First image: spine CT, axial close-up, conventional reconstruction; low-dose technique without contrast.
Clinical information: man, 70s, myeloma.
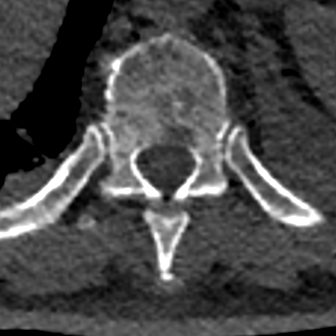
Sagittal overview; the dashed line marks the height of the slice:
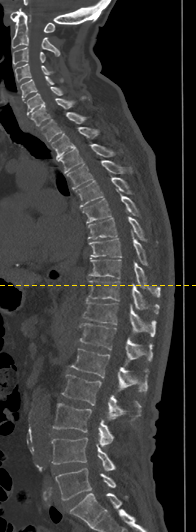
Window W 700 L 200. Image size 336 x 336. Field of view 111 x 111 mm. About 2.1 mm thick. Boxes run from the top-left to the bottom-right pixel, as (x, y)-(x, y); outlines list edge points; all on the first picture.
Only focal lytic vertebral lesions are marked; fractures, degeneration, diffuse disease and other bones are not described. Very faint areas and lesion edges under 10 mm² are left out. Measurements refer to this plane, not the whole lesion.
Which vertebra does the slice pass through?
Levels in the slice: T9 and T10.
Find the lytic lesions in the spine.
1.1 x 0.6 cm focal osteolytic lesion, at (149, 43)-(180, 60).
0.7 x 0.5 cm focal osteolytic lesion, at (155, 96)-(171, 116).
1.0 x 0.5 cm focal osteolytic lesion, at (166, 126)-(192, 142).
0.8 x 0.5 cm focal osteolytic lesion, at (175, 87)-(195, 109).